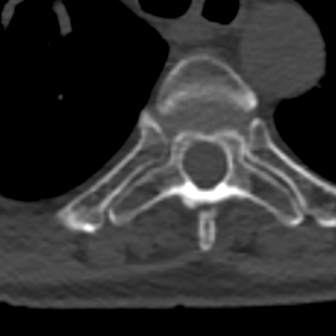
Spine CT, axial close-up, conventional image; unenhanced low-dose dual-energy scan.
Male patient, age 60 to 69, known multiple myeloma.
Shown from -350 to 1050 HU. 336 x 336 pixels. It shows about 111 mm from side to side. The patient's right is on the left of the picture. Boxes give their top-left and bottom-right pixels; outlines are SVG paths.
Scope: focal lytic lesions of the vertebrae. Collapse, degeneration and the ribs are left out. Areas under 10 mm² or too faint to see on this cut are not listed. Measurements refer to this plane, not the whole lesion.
The slice lies in the thoracic spine.
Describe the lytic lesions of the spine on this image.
[{"label": "osteolytic lesion", "size": "8 x 4 mm", "location": "x1=203 y1=63 x2=224 y2=76"}]